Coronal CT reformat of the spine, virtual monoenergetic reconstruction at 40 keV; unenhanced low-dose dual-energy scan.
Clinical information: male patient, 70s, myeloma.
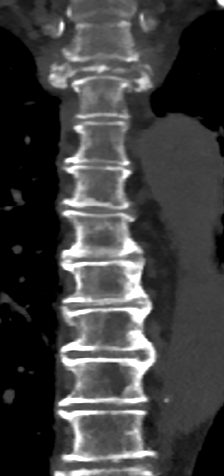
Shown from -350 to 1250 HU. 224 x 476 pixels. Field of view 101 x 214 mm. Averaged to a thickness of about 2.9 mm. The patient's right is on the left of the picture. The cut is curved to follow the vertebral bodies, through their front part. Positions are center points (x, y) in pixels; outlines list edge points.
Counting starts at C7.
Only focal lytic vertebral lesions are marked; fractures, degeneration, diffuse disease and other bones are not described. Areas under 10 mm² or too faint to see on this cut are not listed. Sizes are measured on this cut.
Vertebrae in view: C7 to T11.
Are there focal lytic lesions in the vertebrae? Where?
- Focal lytic lesion, 1.5 x 1.0 cm, at center (115, 326).
- Focal lytic lesion, 1.3 x 0.8 cm, at center (113, 376).